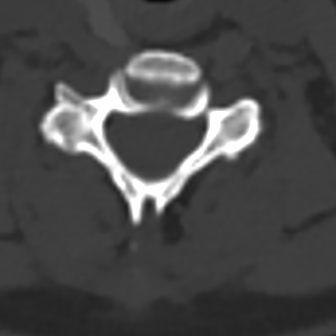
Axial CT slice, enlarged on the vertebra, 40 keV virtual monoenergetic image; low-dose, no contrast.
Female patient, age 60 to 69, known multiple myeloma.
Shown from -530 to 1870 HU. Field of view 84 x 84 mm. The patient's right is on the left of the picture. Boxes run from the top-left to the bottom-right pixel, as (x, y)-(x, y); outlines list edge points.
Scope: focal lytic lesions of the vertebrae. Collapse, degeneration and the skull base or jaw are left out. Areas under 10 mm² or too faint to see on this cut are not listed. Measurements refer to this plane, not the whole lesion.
Region: cervical spine.
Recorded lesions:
No lytic lesion is recorded on this cut.